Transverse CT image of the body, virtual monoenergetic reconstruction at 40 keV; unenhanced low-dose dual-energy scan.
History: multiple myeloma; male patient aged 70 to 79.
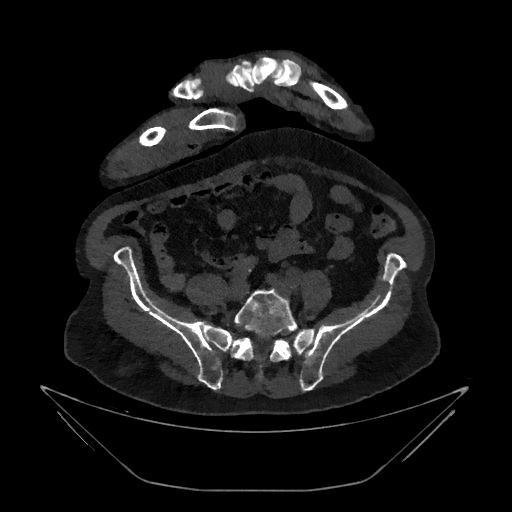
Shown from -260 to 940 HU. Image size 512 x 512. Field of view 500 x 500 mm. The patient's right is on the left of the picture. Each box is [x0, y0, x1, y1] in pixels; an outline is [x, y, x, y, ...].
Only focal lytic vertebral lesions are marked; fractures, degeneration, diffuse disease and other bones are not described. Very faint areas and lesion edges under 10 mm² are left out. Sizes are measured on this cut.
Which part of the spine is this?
Lumbar spine.
The slice passes through L5.
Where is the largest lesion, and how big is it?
Osteolytic lesion, 16 x 10 mm, at [240, 310, 252, 324].
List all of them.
Osteolytic lesion, 16 x 10 mm, at [240, 310, 252, 324].
Osteolytic lesion, 14 x 8 mm, seen as 2 separate areas, of which the first was measured, [253, 294, 265, 303] and [262, 305, 268, 313].
Osteolytic lesion, 8 x 6 mm, at [267, 294, 274, 300].
Osteolytic lesion, 6 x 6 mm, at [276, 317, 281, 322].